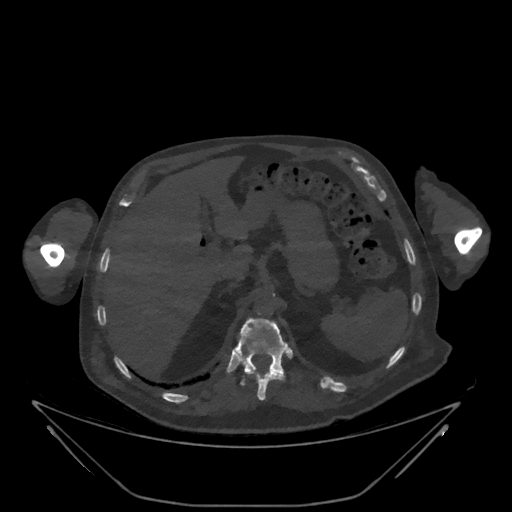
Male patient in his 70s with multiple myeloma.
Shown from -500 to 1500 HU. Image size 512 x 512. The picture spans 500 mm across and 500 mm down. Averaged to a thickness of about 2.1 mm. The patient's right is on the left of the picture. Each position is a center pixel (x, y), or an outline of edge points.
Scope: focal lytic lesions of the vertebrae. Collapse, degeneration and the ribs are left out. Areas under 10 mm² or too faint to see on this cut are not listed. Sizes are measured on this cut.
Transverse CT image of the body, monoenergetic 40 keV image; non-contrast, dual-layer spectral CT.
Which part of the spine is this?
Thoracic spine.
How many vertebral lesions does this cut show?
One focal osteolytic lesion.
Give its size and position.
2.0 x 1.0 cm focal osteolytic lesion, at center (247, 347).